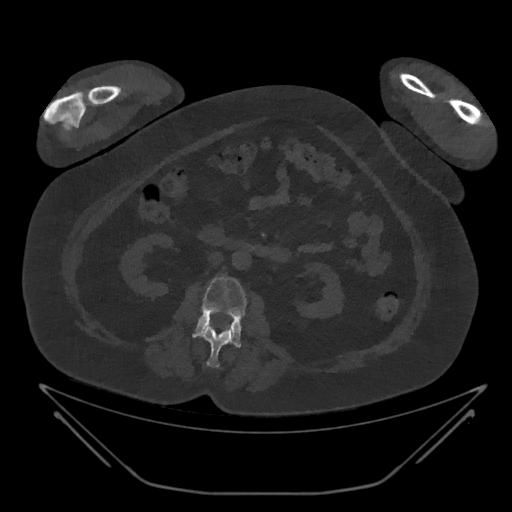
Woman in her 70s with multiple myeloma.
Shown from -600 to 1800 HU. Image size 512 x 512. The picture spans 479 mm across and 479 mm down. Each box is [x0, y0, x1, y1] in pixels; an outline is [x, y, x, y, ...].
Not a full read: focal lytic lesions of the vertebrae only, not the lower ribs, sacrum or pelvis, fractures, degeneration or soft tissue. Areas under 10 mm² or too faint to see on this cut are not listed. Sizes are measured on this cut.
CT, axial slice, full field of view, 40 keV virtual monoenergetic image; low-dose, no contrast.
The slice lies in the lumbar spine.
Levels in the slice: L2 and L3.
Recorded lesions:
No focal lytic lesion is marked on this image.